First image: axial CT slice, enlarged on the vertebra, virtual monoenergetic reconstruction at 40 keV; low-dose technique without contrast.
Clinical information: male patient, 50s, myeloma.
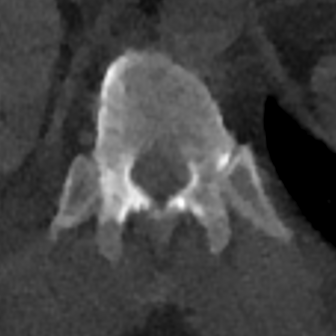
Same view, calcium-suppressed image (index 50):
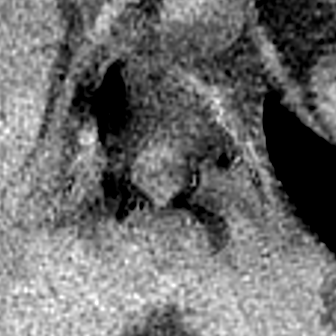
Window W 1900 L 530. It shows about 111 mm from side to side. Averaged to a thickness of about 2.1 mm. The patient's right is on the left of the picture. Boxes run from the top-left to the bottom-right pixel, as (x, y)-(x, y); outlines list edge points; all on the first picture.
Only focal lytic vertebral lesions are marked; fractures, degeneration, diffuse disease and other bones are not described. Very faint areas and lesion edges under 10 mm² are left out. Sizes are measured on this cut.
Region: thoracic spine.
Vertebra: (93, 53)-(233, 259).
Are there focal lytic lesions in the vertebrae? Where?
No lytic lesion is recorded on this cut.